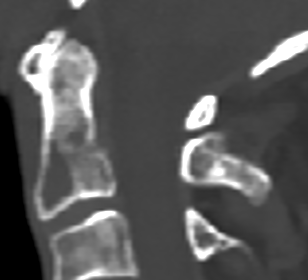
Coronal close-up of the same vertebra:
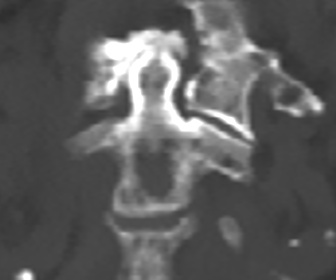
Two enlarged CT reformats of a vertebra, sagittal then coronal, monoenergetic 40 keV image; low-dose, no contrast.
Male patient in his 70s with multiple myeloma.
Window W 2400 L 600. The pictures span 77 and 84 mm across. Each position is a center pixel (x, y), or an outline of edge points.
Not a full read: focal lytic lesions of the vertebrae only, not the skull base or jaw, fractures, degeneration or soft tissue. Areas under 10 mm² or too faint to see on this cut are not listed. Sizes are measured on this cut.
Cervical spine.
Centered on C2. Neighbors in view: C1 and C3.
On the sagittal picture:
Lytic lesion, 17 mm, seen as 2 separate areas, of which the first was measured, center (57, 173) and center (75, 137).
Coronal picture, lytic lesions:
15 mm lytic lesion, at center (155, 168).